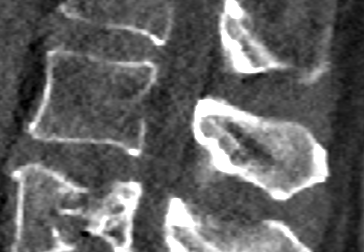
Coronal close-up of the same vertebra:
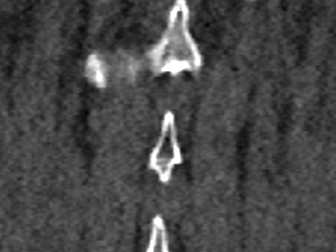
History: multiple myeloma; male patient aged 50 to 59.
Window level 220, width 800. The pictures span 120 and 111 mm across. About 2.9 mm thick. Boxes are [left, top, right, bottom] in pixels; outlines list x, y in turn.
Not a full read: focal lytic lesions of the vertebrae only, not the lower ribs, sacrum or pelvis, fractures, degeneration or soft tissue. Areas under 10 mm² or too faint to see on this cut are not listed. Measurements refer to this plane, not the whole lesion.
Two enlarged CT reformats of a vertebra, sagittal then coronal, standard (polyenergetic) image; non-contrast, dual-layer spectral CT.
Lumbar spine.
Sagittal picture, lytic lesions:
[{"label": "focal osteolytic lesion", "size": "10 x 4 mm", "location": "[239, 133, 259, 157]"},
{"label": "focal osteolytic lesion", "size": "partly shown", "location": "outline [54, 215, 69, 215, 85, 219, 87, 221, 85, 230, 92, 236, 105, 241, 110, 250, 78, 251, 76, 245, 61, 234, 56, 226, 58, 221]", "density": "attenuation near 50 HU"}]
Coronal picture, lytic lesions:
[{"label": "focal osteolytic lesion", "size": "6 x 3 mm", "location": "[162, 137, 170, 152]"}]
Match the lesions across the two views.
The lesion at [239, 133, 259, 157] (sagittal) is the one at [162, 137, 170, 152] (coronal): 7 mm front to back, 3 mm side to side, 8 mm tall.